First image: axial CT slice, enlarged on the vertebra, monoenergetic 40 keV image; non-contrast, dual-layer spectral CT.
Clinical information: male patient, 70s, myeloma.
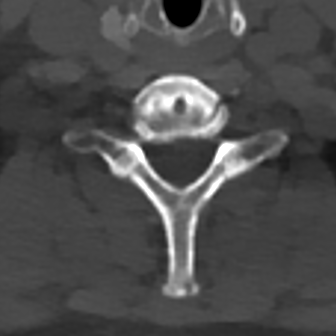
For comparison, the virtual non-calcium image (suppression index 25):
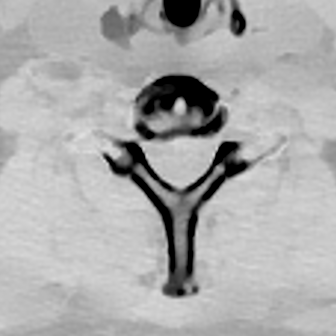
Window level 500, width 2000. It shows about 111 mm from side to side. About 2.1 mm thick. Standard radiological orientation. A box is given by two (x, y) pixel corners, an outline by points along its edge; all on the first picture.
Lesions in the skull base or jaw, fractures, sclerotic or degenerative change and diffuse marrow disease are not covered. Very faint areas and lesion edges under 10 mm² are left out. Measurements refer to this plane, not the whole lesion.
The slice lies in the cervical spine.
The slice cuts parts of C6 and C7.
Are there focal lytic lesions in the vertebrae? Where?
No lytic lesion was outlined on this cut.